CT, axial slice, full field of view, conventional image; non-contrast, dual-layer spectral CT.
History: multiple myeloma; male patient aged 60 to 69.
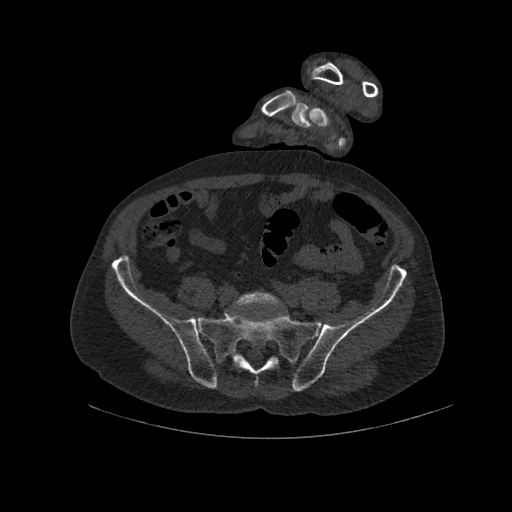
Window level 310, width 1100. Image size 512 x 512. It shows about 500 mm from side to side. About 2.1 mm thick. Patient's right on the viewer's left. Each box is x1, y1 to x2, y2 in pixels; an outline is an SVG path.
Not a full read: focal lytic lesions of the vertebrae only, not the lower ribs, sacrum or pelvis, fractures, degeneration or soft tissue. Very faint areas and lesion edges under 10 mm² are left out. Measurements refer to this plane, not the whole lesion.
Lumbar spine.
The slice passes through L5.
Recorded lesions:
No lytic lesion is recorded on this cut.